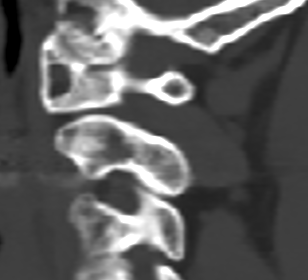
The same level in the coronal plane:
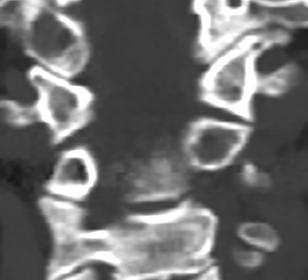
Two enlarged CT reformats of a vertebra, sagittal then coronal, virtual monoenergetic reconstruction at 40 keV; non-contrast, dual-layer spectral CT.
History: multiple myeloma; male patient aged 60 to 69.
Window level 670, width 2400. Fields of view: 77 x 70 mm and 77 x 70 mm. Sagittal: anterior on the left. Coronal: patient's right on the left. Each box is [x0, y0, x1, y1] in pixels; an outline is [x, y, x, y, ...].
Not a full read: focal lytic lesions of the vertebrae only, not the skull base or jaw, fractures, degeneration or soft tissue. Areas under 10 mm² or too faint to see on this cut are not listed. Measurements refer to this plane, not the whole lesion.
Region: cervical spine.
The pictures are centered on C2. Also in view: C1, C3 and C4.
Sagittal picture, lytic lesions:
[{"label": "osteolytic lesion", "size": "7 x 6 mm", "location": "[102, 133, 128, 159]"}]
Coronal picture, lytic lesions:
[{"label": "osteolytic lesion", "size": "6 x 6 mm", "location": "[198, 134, 221, 159]"}]
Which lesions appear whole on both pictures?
Sagittal [102, 133, 128, 159] matches coronal [198, 134, 221, 159]; AP 7 mm, transverse 6 mm, craniocaudal 7 mm.